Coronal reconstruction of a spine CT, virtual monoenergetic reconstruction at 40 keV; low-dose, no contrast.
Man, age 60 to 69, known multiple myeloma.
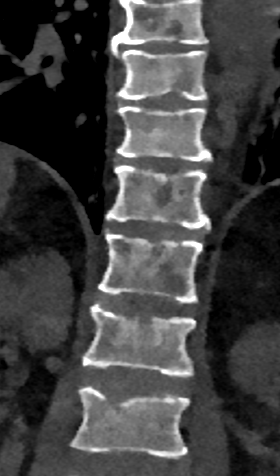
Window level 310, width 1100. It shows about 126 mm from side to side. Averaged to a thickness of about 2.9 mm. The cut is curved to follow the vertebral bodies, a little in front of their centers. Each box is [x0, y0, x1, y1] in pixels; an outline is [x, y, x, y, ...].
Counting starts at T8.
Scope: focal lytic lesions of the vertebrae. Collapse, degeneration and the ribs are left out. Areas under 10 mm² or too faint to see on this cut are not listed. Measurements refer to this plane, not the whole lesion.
Vertebrae in view: T8 to L2.
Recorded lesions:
Lytic lesion, 13 mm, seen as 2 separate areas, of which the first was measured, [134, 6, 162, 22] and [144, 22, 158, 29]. Lytic lesion, 10 mm, at [166, 20, 184, 40]. 5 mm lytic lesion, at [150, 59, 160, 66]. Lytic lesion, 12 mm, at [172, 69, 195, 92]. Lytic lesion, 12 mm, at [156, 183, 171, 208]. Lytic lesion, 17 mm, at [157, 261, 184, 295]. Lytic lesion, 11 mm, at [96, 332, 115, 351].
In all, seven lytic lesions on this image. Largest: 17 mm.